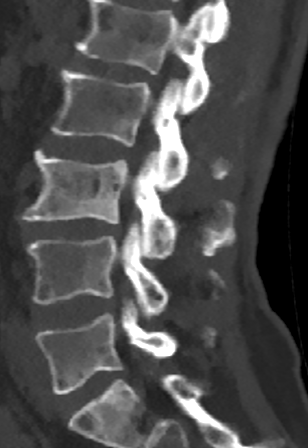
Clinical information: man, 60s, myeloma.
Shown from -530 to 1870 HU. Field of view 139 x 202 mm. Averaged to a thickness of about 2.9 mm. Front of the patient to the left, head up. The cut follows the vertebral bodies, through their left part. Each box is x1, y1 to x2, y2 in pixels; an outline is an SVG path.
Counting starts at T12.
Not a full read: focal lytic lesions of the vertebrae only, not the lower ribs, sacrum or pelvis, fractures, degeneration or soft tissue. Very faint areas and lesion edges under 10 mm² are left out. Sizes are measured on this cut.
Spine CT, sagittal reformat, 40 keV virtual monoenergetic image; low-dose technique without contrast.
The image shows T12 to L5.
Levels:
T12: x1=173 y1=0 x2=228 y2=41
L1: x1=77 y1=0 x2=209 y2=113
L2: x1=51 y1=70 x2=229 y2=188
L3: x1=23 y1=151 x2=234 y2=257
L4: x1=27 y1=225 x2=167 y2=316
L5: x1=35 y1=305 x2=175 y2=393
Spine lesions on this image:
[{"label": "osteolytic lesion", "size": "6 mm", "location": "x1=98 y1=20 x2=110 y2=30"},
{"label": "osteolytic lesion", "size": "6 mm", "location": "x1=40 y1=285 x2=47 y2=297"}]